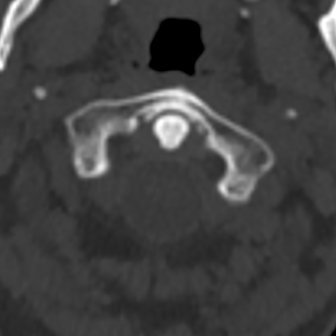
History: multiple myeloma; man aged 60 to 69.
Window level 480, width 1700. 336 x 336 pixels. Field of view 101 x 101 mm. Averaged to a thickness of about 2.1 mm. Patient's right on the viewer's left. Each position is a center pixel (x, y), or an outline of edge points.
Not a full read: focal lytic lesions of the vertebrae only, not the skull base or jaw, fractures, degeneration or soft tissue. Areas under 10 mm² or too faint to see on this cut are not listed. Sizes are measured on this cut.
Axial CT of the spine, zoomed in, standard (polyenergetic) image; unenhanced low-dose dual-energy scan.
The slice cuts parts of C1 and C2.
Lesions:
No lytic lesion is recorded on this cut.